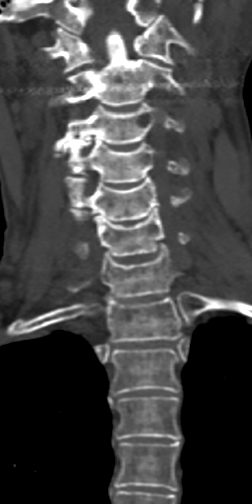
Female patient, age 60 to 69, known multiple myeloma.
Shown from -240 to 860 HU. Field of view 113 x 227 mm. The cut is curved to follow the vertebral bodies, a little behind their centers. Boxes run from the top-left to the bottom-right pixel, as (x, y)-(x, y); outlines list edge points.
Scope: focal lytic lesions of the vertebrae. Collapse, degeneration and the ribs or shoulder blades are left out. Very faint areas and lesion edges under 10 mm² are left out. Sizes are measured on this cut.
Coronal reconstruction of a spine CT, conventional reconstruction; unenhanced low-dose dual-energy scan.
Vertebrae in view: C1 to T5.
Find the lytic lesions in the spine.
- Osteolytic lesion, 7 mm, at (136, 113)-(150, 126).
- Osteolytic lesion, 4 mm, at (149, 225)-(157, 232).
- Osteolytic lesion, 6 mm, at (123, 310)-(130, 320).
- Osteolytic lesion, 10 mm, at (153, 303)-(174, 318).
- Osteolytic lesion, 7 mm, at (158, 466)-(169, 481).